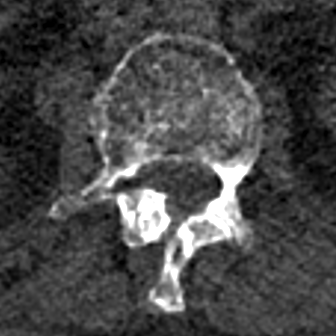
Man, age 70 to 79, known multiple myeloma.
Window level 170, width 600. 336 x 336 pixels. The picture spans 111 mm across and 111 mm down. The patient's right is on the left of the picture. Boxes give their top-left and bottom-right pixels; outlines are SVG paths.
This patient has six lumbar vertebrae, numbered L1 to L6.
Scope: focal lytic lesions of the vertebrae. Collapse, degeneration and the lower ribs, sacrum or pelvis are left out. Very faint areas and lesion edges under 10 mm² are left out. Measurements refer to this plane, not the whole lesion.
Axial CT slice, enlarged on the vertebra, conventional reconstruction; non-contrast, dual-layer spectral CT.
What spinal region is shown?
Region: lumbar spine.
Vertebra: x1=52 y1=33 x2=261 y2=245.
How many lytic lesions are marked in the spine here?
Three focal osteolytic lesions.
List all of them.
- 13 mm focal osteolytic lesion, outline M110 107L118 114L121 110L132 108L142 110L146 121L130 132L108 116Z.
- 6 mm focal osteolytic lesion, at x1=111 y1=148 x2=122 y2=165.
- 5 mm focal osteolytic lesion, at x1=227 y1=144 x2=240 y2=156.